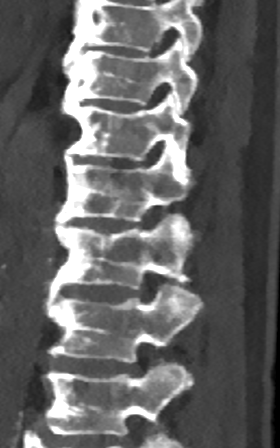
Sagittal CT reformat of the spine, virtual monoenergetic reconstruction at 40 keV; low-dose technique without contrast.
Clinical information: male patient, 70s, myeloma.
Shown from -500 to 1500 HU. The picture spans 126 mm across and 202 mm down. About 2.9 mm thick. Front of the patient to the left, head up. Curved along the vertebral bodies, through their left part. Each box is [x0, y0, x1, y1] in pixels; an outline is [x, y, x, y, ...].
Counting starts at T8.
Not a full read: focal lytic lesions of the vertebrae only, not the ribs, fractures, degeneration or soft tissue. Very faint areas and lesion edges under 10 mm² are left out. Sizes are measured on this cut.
Levels shown: T8 to L3.
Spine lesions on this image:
| Finding | Size | Location |
|---|---|---|
| osteolytic lesion | 6 x 3 mm | [91, 114, 104, 121] |
| osteolytic lesion | 10 x 8 mm | [88, 195, 109, 212] |
| osteolytic lesion | 4 x 3 mm | [111, 172, 120, 179] |